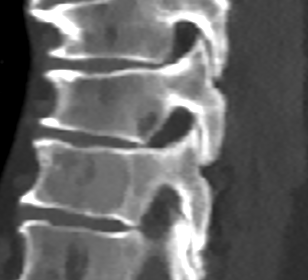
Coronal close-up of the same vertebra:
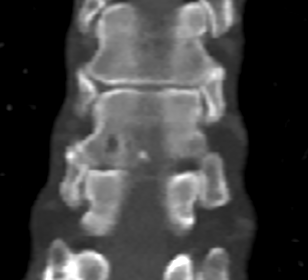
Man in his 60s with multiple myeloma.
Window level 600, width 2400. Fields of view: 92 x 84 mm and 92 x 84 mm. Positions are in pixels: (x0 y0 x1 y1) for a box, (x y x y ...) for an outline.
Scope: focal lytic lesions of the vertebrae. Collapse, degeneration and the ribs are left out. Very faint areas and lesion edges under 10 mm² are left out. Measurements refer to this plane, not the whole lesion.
Two enlarged CT reformats of a vertebra, sagittal then coronal, 40 keV virtual monoenergetic image; non-contrast, dual-layer spectral CT.
The pictures show the thoracic spine.
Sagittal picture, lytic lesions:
6 mm lytic lesion, at (100 86 113 105).
8 mm lytic lesion, at (137 112 155 135).
Partly shown lytic lesion, at (65 244 87 279).
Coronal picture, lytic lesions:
6 mm lytic lesion, at (102 134 117 151).
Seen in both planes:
The lesion at (137 112 155 135) (sagittal) is the one at (102 134 117 151) (coronal): 6 mm front to back, 5 mm side to side, 7 mm tall.